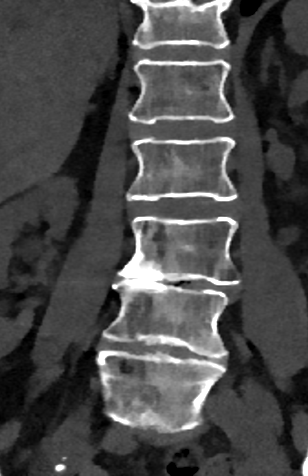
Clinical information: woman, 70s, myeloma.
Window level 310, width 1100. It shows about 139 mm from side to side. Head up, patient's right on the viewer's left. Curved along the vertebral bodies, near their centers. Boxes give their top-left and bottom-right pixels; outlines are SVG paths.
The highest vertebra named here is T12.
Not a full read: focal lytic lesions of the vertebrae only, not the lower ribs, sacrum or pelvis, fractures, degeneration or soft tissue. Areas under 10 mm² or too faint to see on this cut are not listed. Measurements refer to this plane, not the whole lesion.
Coronal CT reformat of the spine, virtual monoenergetic reconstruction at 40 keV; low-dose technique without contrast.
Levels shown: T12 to L5.
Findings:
Lytic lesion, 16 by 6 mm, seen as 2 separate areas, of which the first was measured, x1=153 y1=223 x2=166 y2=257 and x1=138 y1=221 x2=148 y2=233. Lytic lesion, 6 by 5 mm, at x1=227 y1=269 x2=237 y2=280. Lytic lesion, 5 by 3 mm, at x1=120 y1=361 x2=126 y2=371.
Summary: three lytic lesions. Largest: 16 by 6 mm.